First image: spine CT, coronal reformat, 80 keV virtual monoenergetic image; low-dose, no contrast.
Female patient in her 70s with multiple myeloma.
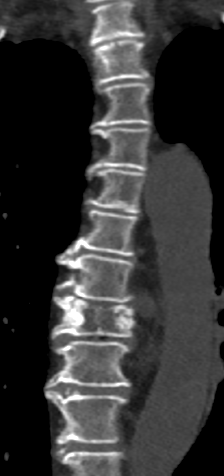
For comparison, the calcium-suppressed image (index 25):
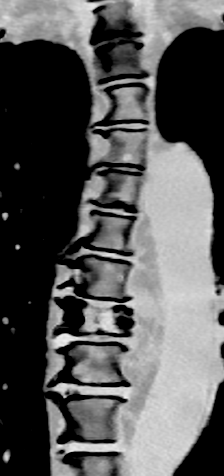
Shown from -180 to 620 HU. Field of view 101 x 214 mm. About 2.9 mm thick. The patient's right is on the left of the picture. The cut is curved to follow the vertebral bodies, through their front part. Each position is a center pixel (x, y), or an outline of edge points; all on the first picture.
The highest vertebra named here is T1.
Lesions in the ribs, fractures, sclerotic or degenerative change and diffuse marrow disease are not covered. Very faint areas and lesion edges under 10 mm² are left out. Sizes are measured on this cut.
The image shows T1 to T11.
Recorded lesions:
Focal osteolytic lesion, 12 by 7 mm, at center (127, 189). 19 by 10 mm focal osteolytic lesion, outline (83, 309) (93, 310) (94, 319) (96, 321) (102, 318) (104, 312) (117, 313) (118, 316) (114, 319) (112, 324) (118, 331) (109, 331) (100, 326) (98, 326) (96, 330) (85, 330) (82, 327) (86, 321) (82, 311). Focal osteolytic lesion, 6 by 3 mm, at center (97, 353).
Total: three focal osteolytic lesions. The largest measures 19 by 10 mm.